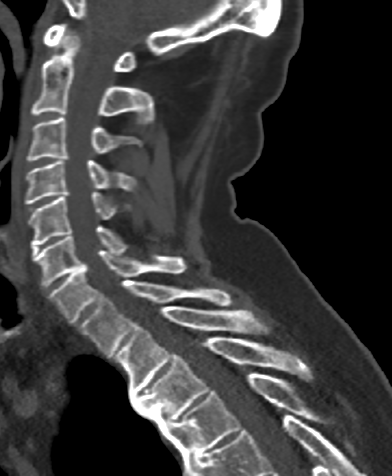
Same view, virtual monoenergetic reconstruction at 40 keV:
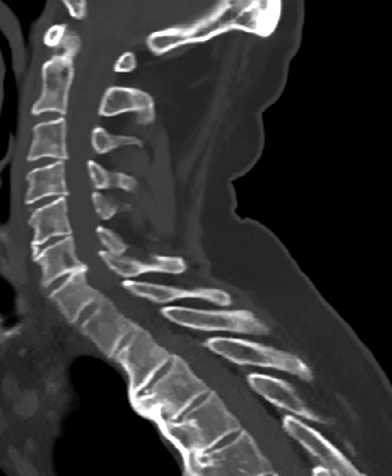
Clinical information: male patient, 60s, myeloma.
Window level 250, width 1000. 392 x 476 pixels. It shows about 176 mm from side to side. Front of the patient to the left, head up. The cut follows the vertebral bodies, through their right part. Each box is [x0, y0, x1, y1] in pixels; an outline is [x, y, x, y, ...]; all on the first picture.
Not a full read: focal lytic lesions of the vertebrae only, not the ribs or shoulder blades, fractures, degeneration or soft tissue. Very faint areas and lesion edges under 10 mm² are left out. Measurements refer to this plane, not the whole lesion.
First image: sagittal reconstruction of a spine CT, standard (polyenergetic) image; low-dose technique without contrast.
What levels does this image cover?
Levels shown: C1 to T5.
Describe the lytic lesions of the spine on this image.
- 7 x 5 mm lytic lesion, at [110, 92, 124, 104].
- 6 x 4 mm lytic lesion, at [41, 221, 51, 232].
- 7 x 4 mm lytic lesion, at [63, 252, 73, 265].